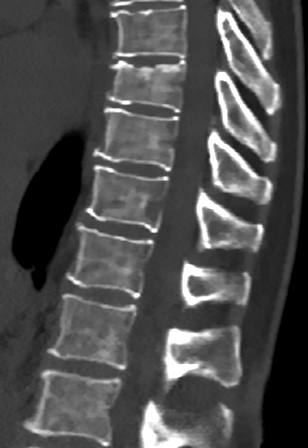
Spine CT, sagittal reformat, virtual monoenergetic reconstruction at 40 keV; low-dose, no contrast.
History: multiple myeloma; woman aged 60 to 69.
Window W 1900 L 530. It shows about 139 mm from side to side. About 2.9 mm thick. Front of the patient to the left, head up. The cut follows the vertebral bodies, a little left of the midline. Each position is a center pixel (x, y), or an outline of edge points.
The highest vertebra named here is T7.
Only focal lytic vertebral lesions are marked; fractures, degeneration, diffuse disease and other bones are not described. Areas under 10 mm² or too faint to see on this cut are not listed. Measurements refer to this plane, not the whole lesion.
Levels shown: T7 to L2.
Recorded lesions:
Focal osteolytic lesion, 5 x 3 mm, at center (170, 126). 7 x 4 mm focal osteolytic lesion, at center (99, 207). 11 x 7 mm focal osteolytic lesion, at center (153, 210).
Summary: three focal osteolytic lesions. The largest measures 11 x 7 mm.